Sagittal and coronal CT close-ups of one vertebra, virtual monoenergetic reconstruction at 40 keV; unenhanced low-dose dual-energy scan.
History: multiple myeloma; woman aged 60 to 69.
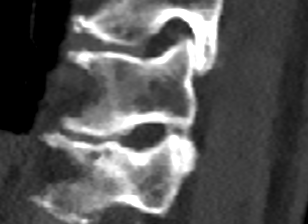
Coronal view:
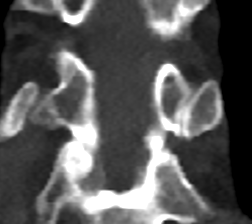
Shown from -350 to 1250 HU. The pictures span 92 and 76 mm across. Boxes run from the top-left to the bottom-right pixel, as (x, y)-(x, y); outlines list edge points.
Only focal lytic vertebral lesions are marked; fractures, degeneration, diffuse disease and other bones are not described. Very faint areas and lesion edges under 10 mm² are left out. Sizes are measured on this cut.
Thoracic spine.
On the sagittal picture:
Lytic lesion, 1.6 x 0.9 cm, at (135, 81)-(186, 112).
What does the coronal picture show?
Lytic lesion, 0.9 x 0.6 cm, at (56, 90)-(77, 117).
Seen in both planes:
Sagittal (135, 81)-(186, 112) matches coronal (56, 90)-(77, 117); AP 15 mm, transverse 6 mm, craniocaudal 9 mm.